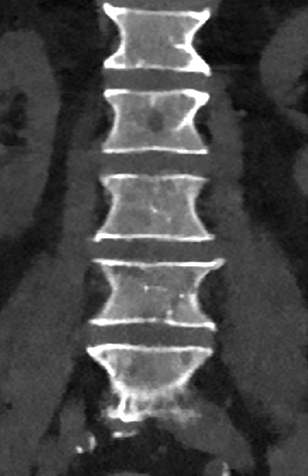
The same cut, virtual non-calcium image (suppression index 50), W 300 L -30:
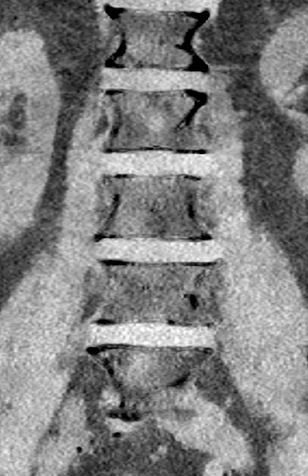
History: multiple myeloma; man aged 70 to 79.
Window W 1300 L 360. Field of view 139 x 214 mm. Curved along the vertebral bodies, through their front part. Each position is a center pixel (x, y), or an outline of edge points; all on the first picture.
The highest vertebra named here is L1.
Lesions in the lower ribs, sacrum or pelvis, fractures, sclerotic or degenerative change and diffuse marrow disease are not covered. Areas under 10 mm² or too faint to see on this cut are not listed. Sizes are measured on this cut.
First image: coronal reconstruction of a spine CT, 40 keV virtual monoenergetic image; low-dose technique without contrast.
The image shows L1 to L5.
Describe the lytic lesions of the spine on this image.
10 by 7 mm focal lytic lesion, at center (155, 120). 13 by 4 mm focal lytic lesion, at center (127, 271). 6 by 4 mm focal lytic lesion, at center (186, 358).
In all, three focal lytic lesions on this image. Largest: 13 by 4 mm.